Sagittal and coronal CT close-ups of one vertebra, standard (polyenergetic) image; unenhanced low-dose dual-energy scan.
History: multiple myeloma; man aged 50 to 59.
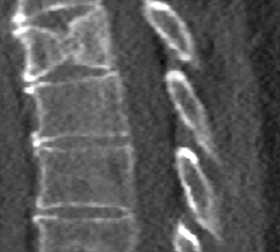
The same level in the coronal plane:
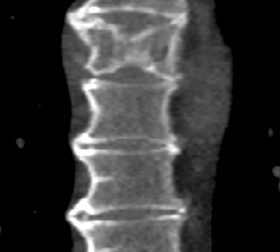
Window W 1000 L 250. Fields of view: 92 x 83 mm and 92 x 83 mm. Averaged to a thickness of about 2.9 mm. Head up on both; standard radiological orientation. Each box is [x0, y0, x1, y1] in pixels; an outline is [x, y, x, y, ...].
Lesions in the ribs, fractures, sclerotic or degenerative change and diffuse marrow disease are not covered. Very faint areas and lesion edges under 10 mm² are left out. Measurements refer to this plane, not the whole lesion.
The pictures show the thoracic spine.
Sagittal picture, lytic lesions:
Focal osteolytic lesion, 0.9 x 0.4 cm, at [33, 42, 44, 68].
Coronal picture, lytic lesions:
Focal osteolytic lesion, 1.1 x 0.5 cm, at [95, 35, 112, 68].
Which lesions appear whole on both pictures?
Sagittal [33, 42, 44, 68] matches coronal [95, 35, 112, 68]; AP 4 mm, transverse 6 mm, craniocaudal 11 mm.